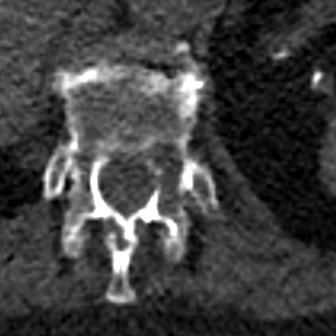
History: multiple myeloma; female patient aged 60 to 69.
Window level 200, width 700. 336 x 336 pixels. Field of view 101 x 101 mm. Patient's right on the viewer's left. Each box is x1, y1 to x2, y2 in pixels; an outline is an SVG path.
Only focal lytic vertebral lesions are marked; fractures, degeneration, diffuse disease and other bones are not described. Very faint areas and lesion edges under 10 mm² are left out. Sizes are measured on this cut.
Axial CT of the spine, zoomed in, standard (polyenergetic) image; low-dose, no contrast.
Thoracic spine.
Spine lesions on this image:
Focal osteolytic lesion, 19 mm, outline M159 146H171L178 153L177 158L182 163L176 182V197L167 209L164 207V170L154 161Z.
Total: one focal osteolytic lesion.